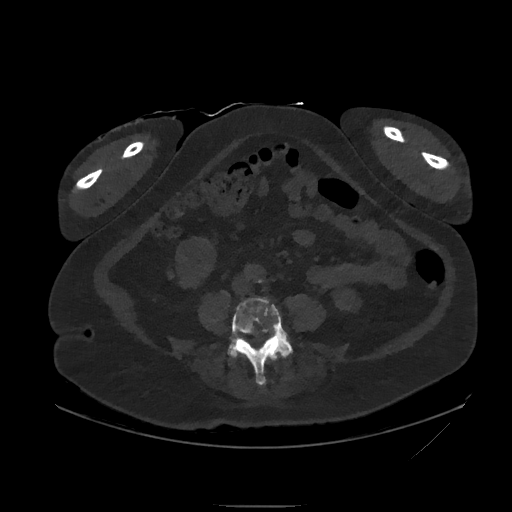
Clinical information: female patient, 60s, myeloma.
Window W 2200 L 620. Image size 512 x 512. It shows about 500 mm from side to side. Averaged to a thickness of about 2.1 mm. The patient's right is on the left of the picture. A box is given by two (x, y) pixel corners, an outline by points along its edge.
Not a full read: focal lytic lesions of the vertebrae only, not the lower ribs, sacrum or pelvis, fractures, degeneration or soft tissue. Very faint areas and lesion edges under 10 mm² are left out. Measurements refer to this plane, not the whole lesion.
Axial CT slice of the trunk, 40 keV virtual monoenergetic image; unenhanced low-dose dual-energy scan.
Lumbar spine.
Vertebra: (231, 298)-(292, 383).
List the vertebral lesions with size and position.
| Label | Size on this cut | Position |
|---|---|---|
| focal osteolytic lesion | 5 by 3 mm | (236, 318)-(238, 322) |
| focal osteolytic lesion | 26 by 21 mm | seen as 3 separate areas, of which the first was measured, outline (264, 307) (263, 315) (266, 316) (268, 314) (268, 311) (271, 312) (270, 314) (272, 316) (277, 316) (278, 321) (273, 323) (272, 326) (269, 328) (255, 330) (253, 321) (256, 321) (258, 323) (261, 322) (259, 320) (259, 317) (253, 314) (258, 313), (246, 301)-(259, 307) and (263, 303)-(270, 307) |